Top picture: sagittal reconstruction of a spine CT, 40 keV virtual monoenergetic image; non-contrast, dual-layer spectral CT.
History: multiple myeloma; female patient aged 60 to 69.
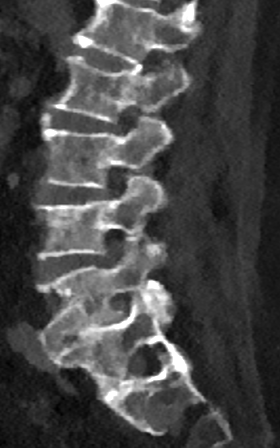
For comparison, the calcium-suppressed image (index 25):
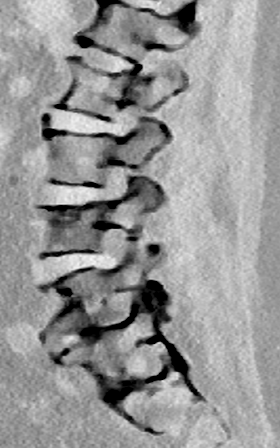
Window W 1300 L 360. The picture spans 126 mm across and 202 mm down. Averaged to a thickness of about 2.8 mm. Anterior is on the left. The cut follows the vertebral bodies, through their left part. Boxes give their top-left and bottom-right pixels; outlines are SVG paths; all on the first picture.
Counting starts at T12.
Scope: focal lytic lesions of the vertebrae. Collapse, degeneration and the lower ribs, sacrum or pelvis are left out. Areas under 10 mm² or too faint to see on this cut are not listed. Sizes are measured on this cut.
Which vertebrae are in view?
Vertebrae in view: T12 to L5.
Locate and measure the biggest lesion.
Osteolytic lesion, 12 x 8 mm, at x1=124 y1=324 x2=148 y2=343.
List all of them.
Osteolytic lesion, 7 x 6 mm, at x1=86 y1=300 x2=98 y2=314.
Osteolytic lesion, 12 x 8 mm, at x1=124 y1=324 x2=148 y2=343.